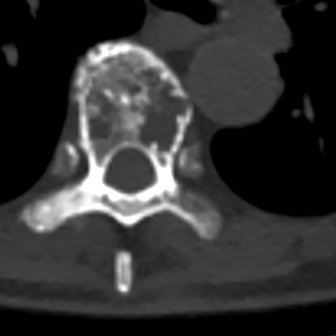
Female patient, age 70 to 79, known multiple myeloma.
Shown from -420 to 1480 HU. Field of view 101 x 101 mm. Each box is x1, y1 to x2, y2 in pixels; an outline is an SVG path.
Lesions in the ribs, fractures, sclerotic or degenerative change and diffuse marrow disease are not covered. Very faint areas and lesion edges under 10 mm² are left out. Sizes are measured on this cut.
Axial CT of the spine, zoomed in, 40 keV virtual monoenergetic image; unenhanced low-dose dual-energy scan.
Region: thoracic spine.
Vertebra: x1=27 y1=44 x2=218 y2=234.
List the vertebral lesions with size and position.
[{"label": "osteolytic lesion", "size": "25 by 13 mm", "location": "in 3 parts (size of the first), x1=141 y1=70 x2=185 y2=150, x1=87 y1=90 x2=116 y2=137 and x1=122 y1=80 x2=136 y2=92"}]